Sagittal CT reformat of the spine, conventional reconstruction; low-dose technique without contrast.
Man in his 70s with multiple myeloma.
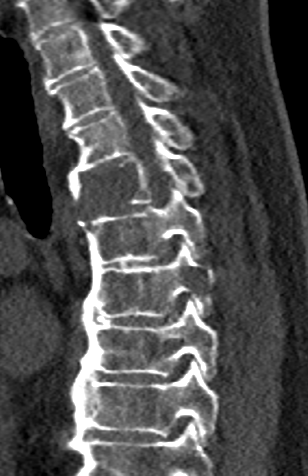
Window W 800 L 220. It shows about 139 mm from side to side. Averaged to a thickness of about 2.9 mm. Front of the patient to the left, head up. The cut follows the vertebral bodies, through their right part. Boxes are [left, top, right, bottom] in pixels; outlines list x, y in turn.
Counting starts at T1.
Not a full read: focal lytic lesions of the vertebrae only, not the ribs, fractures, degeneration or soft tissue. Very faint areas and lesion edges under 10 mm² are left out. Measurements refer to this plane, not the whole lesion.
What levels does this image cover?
The image shows T1 to T10.
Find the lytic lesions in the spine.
Focal osteolytic lesion, 0.7 x 0.3 cm, at [67, 38, 73, 53].
Focal osteolytic lesion, 0.6 x 0.4 cm, at [95, 95, 104, 105].
Focal osteolytic lesion, 3.1 x 2.0 cm, outline [128, 163, 132, 163, 135, 168, 138, 188, 126, 201, 130, 207, 84, 210, 82, 203, 86, 193, 80, 179, 82, 174, 124, 167].
Focal osteolytic lesion, 1.7 x 0.9 cm, at [99, 222, 118, 259].
Focal osteolytic lesion, 0.7 x 0.5 cm, at [136, 238, 148, 251].
Focal osteolytic lesion, 1.9 x 1.4 cm, at [104, 272, 135, 311].
Focal osteolytic lesion, 0.6 x 0.3 cm, at [143, 274, 150, 286].
Focal osteolytic lesion, 1.9 x 1.3 cm, at [143, 332, 183, 361].
Focal osteolytic lesion, 0.8 x 0.4 cm, at [102, 386, 116, 398].
Focal osteolytic lesion, 1.1 x 0.8 cm, seen as 2 separate areas, of which the first was measured, [137, 388, 157, 410] and [162, 413, 168, 422].
Focal osteolytic lesion, partly visible, at [95, 468, 109, 475].
Focal osteolytic lesion, 1.4 x 1.0 cm, at [136, 448, 161, 472].